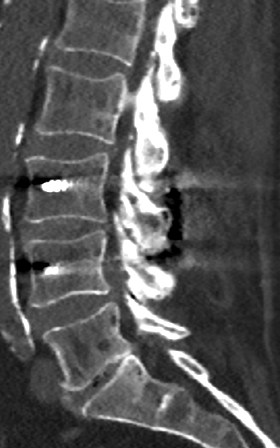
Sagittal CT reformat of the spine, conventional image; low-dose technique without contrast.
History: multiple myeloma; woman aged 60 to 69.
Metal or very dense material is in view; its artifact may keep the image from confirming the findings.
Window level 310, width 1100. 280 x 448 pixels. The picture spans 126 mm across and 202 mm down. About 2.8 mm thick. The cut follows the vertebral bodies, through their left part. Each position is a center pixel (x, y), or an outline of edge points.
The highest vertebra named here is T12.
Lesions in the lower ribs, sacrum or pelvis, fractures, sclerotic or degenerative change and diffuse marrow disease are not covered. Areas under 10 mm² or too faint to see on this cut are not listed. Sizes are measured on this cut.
Vertebrae in view: T12 to L5.
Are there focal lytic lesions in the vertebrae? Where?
- Osteolytic lesion, 8 x 4 mm, at center (66, 90).
- Osteolytic lesion, 16 x 7 mm, outline (72, 336) (76, 337) (88, 348) (88, 355) (86, 357) (88, 365) (86, 367) (79, 363) (79, 359) (73, 350) (75, 341) (70, 338).
- Osteolytic lesion, 5 x 4 mm, at center (76, 372).
- Osteolytic lesion, 6 x 4 mm, at center (103, 345).